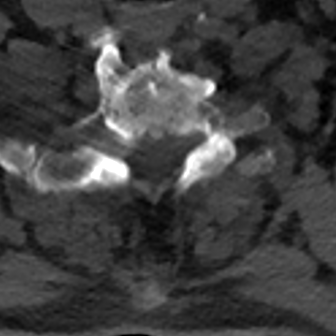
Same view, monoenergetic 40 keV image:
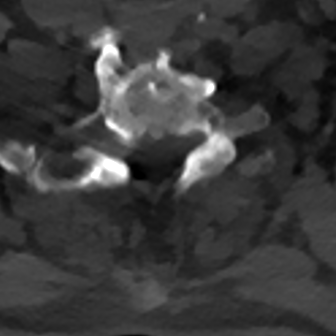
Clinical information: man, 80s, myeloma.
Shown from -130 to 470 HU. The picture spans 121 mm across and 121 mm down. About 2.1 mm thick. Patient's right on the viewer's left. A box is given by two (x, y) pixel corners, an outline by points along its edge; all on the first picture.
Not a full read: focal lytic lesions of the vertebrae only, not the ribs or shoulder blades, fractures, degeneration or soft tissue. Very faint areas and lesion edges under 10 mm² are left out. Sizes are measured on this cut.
Top picture: axial CT slice, enlarged on the vertebra, 80 keV virtual monoenergetic image; unenhanced low-dose dual-energy scan.
Region: cervical and thoracic spine.
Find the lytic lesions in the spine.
- 1.2 x 0.6 cm focal osteolytic lesion, at (51, 161)-(83, 177).